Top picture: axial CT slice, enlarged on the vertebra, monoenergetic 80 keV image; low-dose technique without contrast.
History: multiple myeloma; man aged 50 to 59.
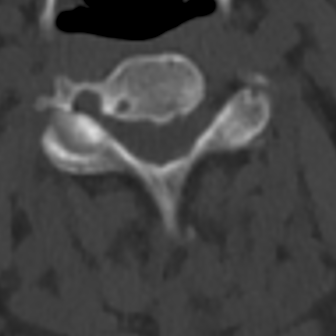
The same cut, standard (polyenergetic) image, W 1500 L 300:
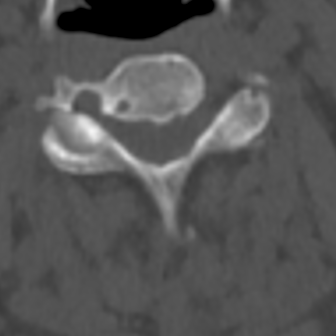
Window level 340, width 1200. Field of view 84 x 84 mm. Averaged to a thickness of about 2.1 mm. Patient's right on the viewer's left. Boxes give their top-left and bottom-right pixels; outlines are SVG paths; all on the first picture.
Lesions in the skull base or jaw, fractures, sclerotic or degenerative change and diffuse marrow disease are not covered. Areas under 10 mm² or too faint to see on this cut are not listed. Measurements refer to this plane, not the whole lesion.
Cervical spine.
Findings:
No lytic lesion was outlined on this cut.